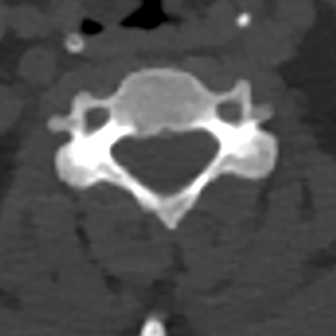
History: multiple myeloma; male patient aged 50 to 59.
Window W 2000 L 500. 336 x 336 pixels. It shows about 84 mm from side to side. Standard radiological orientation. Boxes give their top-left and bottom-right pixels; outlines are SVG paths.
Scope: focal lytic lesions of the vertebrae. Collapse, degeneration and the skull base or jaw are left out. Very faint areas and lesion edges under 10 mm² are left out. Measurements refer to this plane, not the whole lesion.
Spine CT, axial close-up, virtual monoenergetic reconstruction at 40 keV; low-dose, no contrast.
Cervical spine.
The vertebra's cross-section is at x1=48 y1=69 x2=277 y2=227.
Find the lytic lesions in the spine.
No lytic lesion was outlined on this cut.